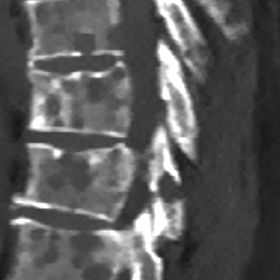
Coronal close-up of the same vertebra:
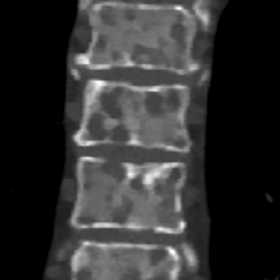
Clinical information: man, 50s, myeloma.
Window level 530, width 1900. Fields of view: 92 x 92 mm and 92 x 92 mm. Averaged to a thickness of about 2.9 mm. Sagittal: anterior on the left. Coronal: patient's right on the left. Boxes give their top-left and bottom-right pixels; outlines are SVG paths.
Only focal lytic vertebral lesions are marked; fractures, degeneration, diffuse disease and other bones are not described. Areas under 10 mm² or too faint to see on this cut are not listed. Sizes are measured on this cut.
Sagittal and coronal CT close-ups of one vertebra, virtual monoenergetic reconstruction at 40 keV; low-dose technique without contrast.
Region: thoracic spine.
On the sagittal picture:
10 by 7 mm focal osteolytic lesion, at x1=66 y1=32 x2=94 y2=55.
7 by 5 mm focal osteolytic lesion, at x1=107 y1=28 x2=121 y2=47.
7 by 4 mm focal osteolytic lesion, at x1=45 y1=96 x2=59 y2=115.
8 by 6 mm focal osteolytic lesion, in 2 parts (size of the first), x1=87 y1=79 x2=106 y2=102 and x1=111 y1=68 x2=122 y2=81.
15 by 12 mm focal osteolytic lesion, at x1=48 y1=154 x2=92 y2=191.
10 by 7 mm focal osteolytic lesion, at x1=160 y1=173 x2=180 y2=202.
11 by 5 mm focal osteolytic lesion, at x1=42 y1=232 x2=59 y2=262.
Partly shown focal osteolytic lesion, at x1=72 y1=231 x2=112 y2=279.
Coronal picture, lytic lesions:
6 by 4 mm focal osteolytic lesion, at x1=95 y1=35 x2=106 y2=52.
10 by 6 mm focal osteolytic lesion, in 2 parts (size of the first), x1=169 y1=24 x2=186 y2=52 and x1=131 y1=46 x2=164 y2=63.
14 by 9 mm focal osteolytic lesion, in 2 parts (size of the first), x1=88 y1=113 x2=130 y2=141 and x1=100 y1=88 x2=122 y2=120.
8 by 6 mm focal osteolytic lesion, in 2 parts (size of the first), x1=145 y1=93 x2=162 y2=116 and x1=169 y1=92 x2=179 y2=108.
5 by 2 mm focal osteolytic lesion, at x1=79 y1=217 x2=94 y2=223.
9 by 6 mm focal osteolytic lesion, in 4 parts (size of the first), x1=110 y1=195 x2=132 y2=221, outline M173 168L180 170L179 178L172 184L174 193L158 194L156 187L166 182Z, x1=102 y1=166 x2=123 y2=178 and x1=131 y1=179 x2=141 y2=189.
Partly shown focal osteolytic lesion, at x1=75 y1=268 x2=91 y2=279.
7 by 5 mm focal osteolytic lesion, in 3 parts (size of the first), x1=150 y1=246 x2=165 y2=265, x1=123 y1=270 x2=140 y2=279 and x1=149 y1=272 x2=168 y2=279.